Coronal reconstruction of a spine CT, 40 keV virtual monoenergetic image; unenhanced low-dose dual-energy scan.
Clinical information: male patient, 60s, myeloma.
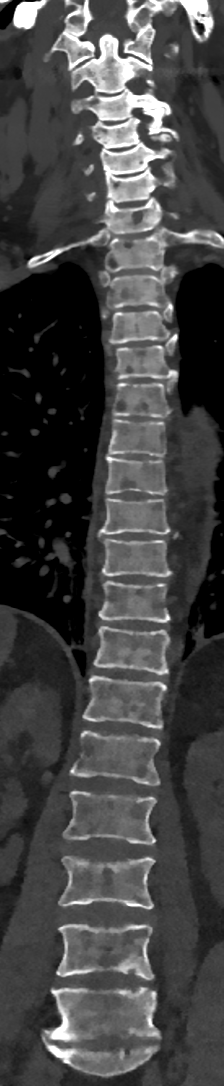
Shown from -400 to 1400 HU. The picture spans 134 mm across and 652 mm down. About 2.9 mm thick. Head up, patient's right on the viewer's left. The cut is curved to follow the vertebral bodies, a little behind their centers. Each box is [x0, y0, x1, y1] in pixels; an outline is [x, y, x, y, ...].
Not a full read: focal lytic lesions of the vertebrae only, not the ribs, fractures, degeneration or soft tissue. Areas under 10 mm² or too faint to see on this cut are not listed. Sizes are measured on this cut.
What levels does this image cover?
Levels shown: C1 to L5.
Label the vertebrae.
C1: [53, 25, 177, 69]; C2: [71, 34, 153, 92]; C3: [71, 88, 170, 120]; C4: [75, 108, 177, 147]; C5: [84, 135, 170, 174]; C6: [87, 164, 175, 201]; C7: [100, 197, 178, 233]; T1: [104, 234, 163, 271]; T2: [107, 275, 166, 307]; T3: [109, 311, 169, 343]; T4: [113, 346, 173, 379]; T5: [112, 383, 169, 417]; T6: [108, 419, 166, 456]; T7: [105, 457, 167, 494]; T8: [99, 499, 169, 534]; T9: [102, 540, 170, 575]; T10: [99, 581, 169, 621]; T11: [94, 626, 169, 674]; T12: [82, 677, 166, 728]; L1: [71, 732, 160, 784]; L2: [63, 791, 156, 844]; L3: [58, 856, 155, 908]; L4: [56, 924, 153, 979]; L5: [45, 988, 160, 1039]
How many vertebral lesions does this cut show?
27 focal lytic lesions.
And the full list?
7 x 5 mm focal lytic lesion, at [89, 95, 98, 105].
10 x 6 mm focal lytic lesion, at [133, 210, 143, 224].
7 x 5 mm focal lytic lesion, at [108, 258, 116, 268].
6 x 4 mm focal lytic lesion, at [124, 241, 133, 247].
7 x 5 mm focal lytic lesion, at [121, 289, 132, 297].
7 x 5 mm focal lytic lesion, at [157, 294, 164, 303].
5 x 4 mm focal lytic lesion, at [125, 366, 133, 372].
8 x 5 mm focal lytic lesion, at [133, 349, 145, 357].
5 x 4 mm focal lytic lesion, at [160, 368, 167, 374].
9 x 5 mm focal lytic lesion, at [117, 398, 125, 411].
6 x 4 mm focal lytic lesion, at [137, 402, 147, 408].
6 x 3 mm focal lytic lesion, in 2 parts (size of the first), [118, 430, 127, 434] and [118, 426, 127, 429].
7 x 4 mm focal lytic lesion, at [160, 432, 166, 442].
11 x 8 mm focal lytic lesion, at [120, 476, 135, 489].
7 x 5 mm focal lytic lesion, at [152, 502, 161, 510].
13 x 10 mm focal lytic lesion, at [108, 586, 125, 602].
6 x 5 mm focal lytic lesion, at [136, 587, 144, 596].
8 x 7 mm focal lytic lesion, at [151, 601, 164, 612].
5 x 3 mm focal lytic lesion, at [78, 760, 83, 767].
10 x 6 mm focal lytic lesion, at [84, 740, 93, 756].
7 x 6 mm focal lytic lesion, at [137, 767, 147, 777].
12 x 9 mm focal lytic lesion, at [76, 805, 92, 819].
11 x 6 mm focal lytic lesion, at [103, 868, 112, 885].
9 x 8 mm focal lytic lesion, at [81, 933, 93, 945].
18 x 9 mm focal lytic lesion, at [98, 954, 126, 968].
17 x 8 mm focal lytic lesion, at [121, 928, 147, 943].
24 x 5 mm focal lytic lesion, in 2 parts (size of the first), [83, 994, 122, 1002] and [103, 1004, 109, 1009].